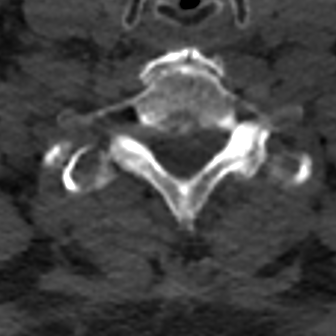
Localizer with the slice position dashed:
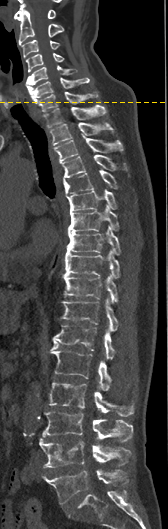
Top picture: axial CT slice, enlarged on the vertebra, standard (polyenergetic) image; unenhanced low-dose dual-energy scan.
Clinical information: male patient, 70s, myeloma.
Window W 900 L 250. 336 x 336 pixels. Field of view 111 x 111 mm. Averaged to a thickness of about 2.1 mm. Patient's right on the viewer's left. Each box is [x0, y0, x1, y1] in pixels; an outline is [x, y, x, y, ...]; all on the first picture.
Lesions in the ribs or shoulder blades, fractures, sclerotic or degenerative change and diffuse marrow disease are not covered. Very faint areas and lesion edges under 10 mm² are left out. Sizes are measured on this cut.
The slice cuts parts of C7 and T1.
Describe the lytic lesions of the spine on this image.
10 mm lytic lesion, at [167, 110, 198, 123].